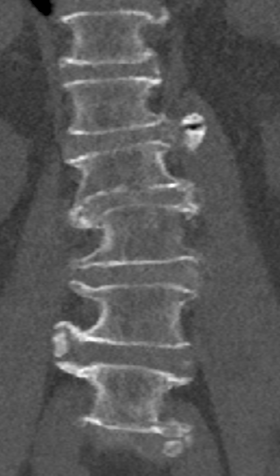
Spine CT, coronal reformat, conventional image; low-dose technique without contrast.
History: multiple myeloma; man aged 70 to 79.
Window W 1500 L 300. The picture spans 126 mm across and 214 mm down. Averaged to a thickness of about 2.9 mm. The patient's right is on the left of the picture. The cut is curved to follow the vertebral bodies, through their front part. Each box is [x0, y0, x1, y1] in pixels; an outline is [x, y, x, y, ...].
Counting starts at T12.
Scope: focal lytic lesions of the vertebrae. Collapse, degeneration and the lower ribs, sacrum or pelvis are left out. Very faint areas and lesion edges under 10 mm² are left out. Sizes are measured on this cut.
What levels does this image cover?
Vertebrae in view: T12 to L5.
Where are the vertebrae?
T12: [62, 11, 167, 65]; L1: [64, 76, 187, 135]; L2: [66, 132, 202, 213]; L3: [70, 203, 198, 267]; L4: [53, 280, 197, 355]; L5: [58, 362, 189, 438]
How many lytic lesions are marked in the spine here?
Three osteolytic lesions.
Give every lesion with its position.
- Osteolytic lesion, 10 x 7 mm, at [92, 104, 109, 125].
- Osteolytic lesion, 5 x 4 mm, at [121, 325, 130, 334].
- Osteolytic lesion, 6 x 4 mm, at [109, 378, 117, 390].